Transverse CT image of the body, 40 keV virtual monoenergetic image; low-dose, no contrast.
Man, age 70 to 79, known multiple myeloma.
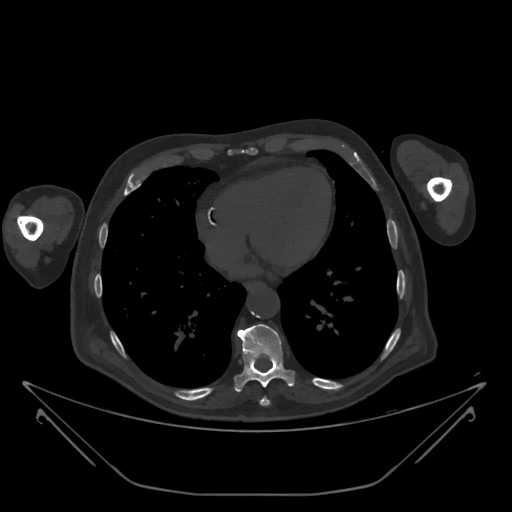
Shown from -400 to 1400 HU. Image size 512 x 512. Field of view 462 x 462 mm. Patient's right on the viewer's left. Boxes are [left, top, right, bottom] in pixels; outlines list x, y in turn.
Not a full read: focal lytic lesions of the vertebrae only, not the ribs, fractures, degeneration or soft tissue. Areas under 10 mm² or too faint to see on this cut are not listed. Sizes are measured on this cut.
Thoracic spine.
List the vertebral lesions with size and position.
No lytic lesion was outlined on this cut.